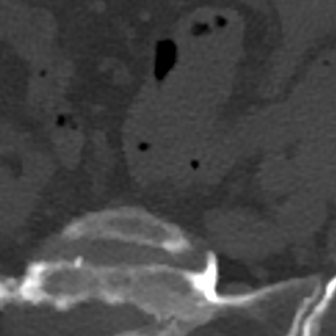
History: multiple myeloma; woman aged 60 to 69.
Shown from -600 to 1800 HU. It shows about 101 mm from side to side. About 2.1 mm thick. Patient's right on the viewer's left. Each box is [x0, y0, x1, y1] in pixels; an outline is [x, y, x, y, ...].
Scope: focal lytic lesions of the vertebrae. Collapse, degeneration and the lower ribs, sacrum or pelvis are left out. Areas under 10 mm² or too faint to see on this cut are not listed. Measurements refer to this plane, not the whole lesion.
Axial CT slice, enlarged on the vertebra, monoenergetic 40 keV image; non-contrast, dual-layer spectral CT.
The slice lies in the lumbar spine.
Level: L5.
The vertebra's cross-section is at [67, 209, 187, 250].
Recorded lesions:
No focal lytic lesion is marked on this image.